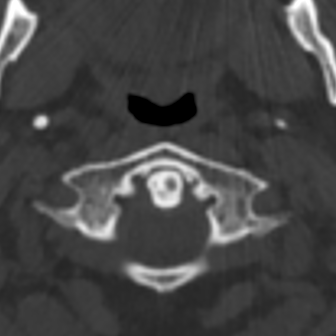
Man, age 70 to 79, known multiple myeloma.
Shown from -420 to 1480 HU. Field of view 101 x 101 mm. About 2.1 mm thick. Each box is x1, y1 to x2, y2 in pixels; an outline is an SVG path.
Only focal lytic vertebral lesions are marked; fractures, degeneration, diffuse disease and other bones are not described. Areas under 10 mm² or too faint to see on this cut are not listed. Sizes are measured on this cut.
Axial CT of the spine, zoomed in, conventional image; unenhanced low-dose dual-energy scan.
The slice cuts parts of C1 and C2.
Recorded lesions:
No focal lytic lesion is marked on this image.